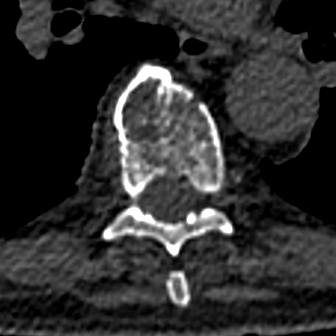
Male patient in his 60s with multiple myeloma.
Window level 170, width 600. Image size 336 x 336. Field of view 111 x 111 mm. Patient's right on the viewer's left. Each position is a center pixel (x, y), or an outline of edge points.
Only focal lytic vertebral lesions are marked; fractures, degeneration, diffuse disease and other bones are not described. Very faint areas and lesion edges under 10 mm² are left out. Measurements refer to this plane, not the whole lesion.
Spine CT, axial close-up, conventional image; low-dose, no contrast.
Thoracic spine.
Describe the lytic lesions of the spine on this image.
| Label | Size on this cut | Position |
|---|---|---|
| focal osteolytic lesion | 22 mm | seen as 5 separate areas, of which the first was measured, outline (150, 79) (158, 82) (157, 117) (154, 124) (159, 136) (155, 140) (138, 142) (125, 135) (122, 126) (122, 107) (128, 95) (138, 85), outline (173, 94) (177, 94) (178, 98) (184, 101) (190, 99) (198, 101) (198, 108) (207, 121) (207, 132) (210, 136) (208, 140) (196, 138) (193, 132) (196, 121) (186, 111) (177, 115) (170, 112), center (155, 155), center (212, 158) and center (189, 159) |